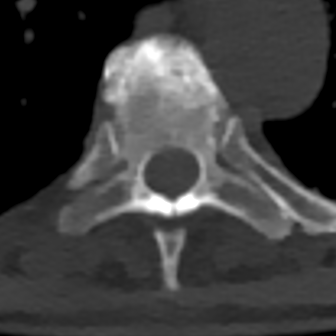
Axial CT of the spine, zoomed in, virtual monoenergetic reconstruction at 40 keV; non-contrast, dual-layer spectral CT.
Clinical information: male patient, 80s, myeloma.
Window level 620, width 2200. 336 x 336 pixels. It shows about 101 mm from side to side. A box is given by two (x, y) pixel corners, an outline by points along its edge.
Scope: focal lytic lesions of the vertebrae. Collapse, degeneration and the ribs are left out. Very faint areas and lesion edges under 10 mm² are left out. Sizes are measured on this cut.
Region: thoracic spine.
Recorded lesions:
No lytic lesion is recorded on this cut.